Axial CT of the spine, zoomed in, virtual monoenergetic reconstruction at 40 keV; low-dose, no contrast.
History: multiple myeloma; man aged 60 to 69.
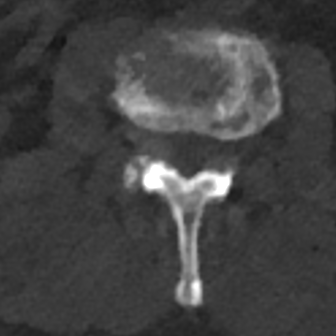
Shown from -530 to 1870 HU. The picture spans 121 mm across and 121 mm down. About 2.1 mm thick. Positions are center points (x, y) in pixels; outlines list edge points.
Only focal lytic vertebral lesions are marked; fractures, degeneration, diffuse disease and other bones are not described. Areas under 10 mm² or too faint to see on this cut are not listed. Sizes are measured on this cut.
The slice lies in the lumbar spine.
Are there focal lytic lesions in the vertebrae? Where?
[{"label": "lytic lesion", "size": "11 mm", "location": "seen as 2 separate areas, of which the first was measured, outline (262, 73) (269, 75) (269, 86) (261, 92) (262, 100) (255, 100) (251, 91) (251, 84) (254, 78) (261, 76) and center (238, 120)"}]